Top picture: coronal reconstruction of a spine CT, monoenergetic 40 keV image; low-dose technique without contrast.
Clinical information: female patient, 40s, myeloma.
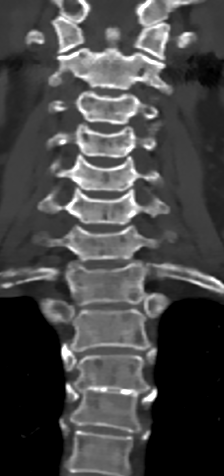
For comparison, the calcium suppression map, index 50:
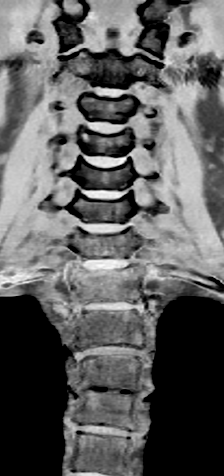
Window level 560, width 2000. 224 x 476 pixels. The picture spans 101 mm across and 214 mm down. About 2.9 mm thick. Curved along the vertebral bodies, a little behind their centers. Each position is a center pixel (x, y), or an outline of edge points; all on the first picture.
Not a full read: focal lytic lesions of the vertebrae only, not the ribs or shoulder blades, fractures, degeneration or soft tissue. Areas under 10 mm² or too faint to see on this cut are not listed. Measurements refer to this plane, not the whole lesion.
The image shows C1 to T5.
Spine lesions on this image:
[{"label": "focal osteolytic lesion", "size": "6 x 3 mm", "location": "center (138, 335)"}]